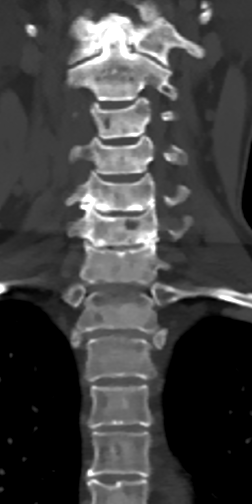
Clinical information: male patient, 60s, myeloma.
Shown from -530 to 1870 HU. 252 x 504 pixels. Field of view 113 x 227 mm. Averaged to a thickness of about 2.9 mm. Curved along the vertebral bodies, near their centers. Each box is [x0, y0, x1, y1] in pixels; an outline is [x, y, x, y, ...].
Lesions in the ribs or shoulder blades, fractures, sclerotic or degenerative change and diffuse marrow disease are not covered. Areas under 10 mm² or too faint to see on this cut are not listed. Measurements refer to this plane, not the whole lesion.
Coronal reconstruction of a spine CT, virtual monoenergetic reconstruction at 40 keV; non-contrast, dual-layer spectral CT.
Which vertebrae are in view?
Vertebrae in view: C1 to T5.
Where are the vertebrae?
C1: [71, 14, 204, 64]
C2: [67, 25, 176, 100]
C3: [90, 98, 174, 138]
C4: [71, 136, 187, 173]
C5: [65, 171, 189, 211]
C6: [68, 205, 192, 246]
C7: [80, 241, 168, 284]
T1: [77, 292, 156, 333]
T2: [85, 336, 156, 380]
T3: [88, 385, 152, 427]
T4: [88, 432, 151, 475]
T5: [88, 480, 148, 503]
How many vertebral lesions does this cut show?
Two focal lytic lesions.
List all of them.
- 6 x 4 mm focal lytic lesion, at [125, 220, 137, 229].
- 5 x 3 mm focal lytic lesion, at [92, 296, 103, 303].